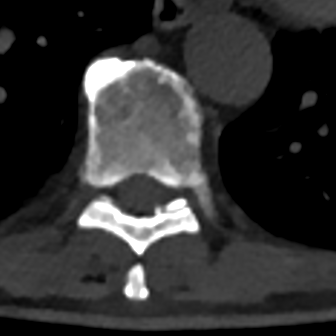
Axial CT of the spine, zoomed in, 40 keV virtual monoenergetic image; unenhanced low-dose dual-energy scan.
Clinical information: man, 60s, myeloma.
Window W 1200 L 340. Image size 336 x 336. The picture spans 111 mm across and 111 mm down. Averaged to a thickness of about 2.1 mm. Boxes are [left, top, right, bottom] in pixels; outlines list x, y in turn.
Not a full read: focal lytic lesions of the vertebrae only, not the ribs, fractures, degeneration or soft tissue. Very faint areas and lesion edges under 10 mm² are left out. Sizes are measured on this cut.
Thoracic spine.
Vertebra: [80, 58, 200, 253].
Lesions:
No focal lytic lesion is marked on this image.